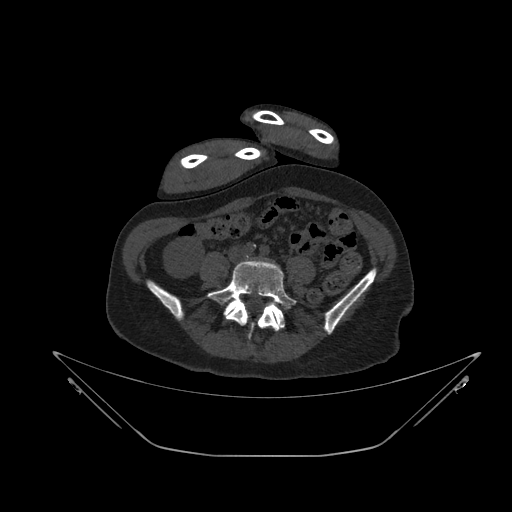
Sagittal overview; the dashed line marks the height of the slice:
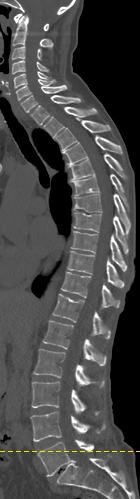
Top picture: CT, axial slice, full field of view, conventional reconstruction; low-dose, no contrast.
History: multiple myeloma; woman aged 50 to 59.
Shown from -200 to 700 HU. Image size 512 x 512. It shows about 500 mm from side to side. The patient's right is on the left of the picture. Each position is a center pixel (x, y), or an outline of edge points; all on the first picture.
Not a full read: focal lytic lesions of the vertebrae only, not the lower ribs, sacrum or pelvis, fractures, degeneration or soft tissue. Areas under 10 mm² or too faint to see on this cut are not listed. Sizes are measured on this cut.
The slice passes through L5.
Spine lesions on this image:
No lytic lesion was outlined on this cut.